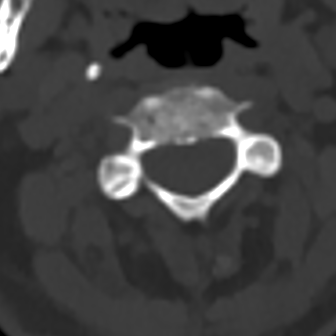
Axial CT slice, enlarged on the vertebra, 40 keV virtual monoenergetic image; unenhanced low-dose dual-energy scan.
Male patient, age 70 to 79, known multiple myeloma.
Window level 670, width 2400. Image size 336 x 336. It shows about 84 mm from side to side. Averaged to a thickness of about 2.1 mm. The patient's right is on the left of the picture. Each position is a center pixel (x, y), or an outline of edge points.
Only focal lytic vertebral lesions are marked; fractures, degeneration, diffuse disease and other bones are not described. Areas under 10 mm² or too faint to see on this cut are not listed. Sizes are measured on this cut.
The slice lies in the cervical spine.
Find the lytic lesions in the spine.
No lytic lesion is recorded on this cut.